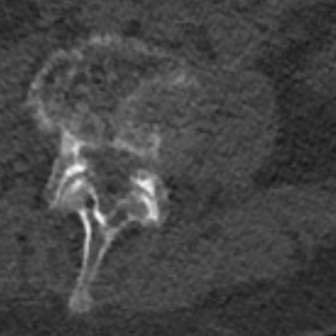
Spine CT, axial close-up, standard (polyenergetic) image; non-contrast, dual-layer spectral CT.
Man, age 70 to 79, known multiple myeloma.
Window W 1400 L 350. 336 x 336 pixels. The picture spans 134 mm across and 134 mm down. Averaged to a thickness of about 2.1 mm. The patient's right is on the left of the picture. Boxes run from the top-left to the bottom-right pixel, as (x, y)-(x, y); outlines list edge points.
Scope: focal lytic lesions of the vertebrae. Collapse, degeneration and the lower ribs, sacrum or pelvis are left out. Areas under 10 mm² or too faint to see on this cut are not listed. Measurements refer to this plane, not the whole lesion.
Region: lumbar spine.
Spine lesions on this image:
Osteolytic lesion, 12 by 5 mm, at (45, 62)-(66, 83). Osteolytic lesion, 17 by 7 mm, in 2 parts (size of the first), outline (78, 62) (84, 62) (83, 72) (87, 81) (85, 83) (78, 83) (73, 88) (73, 91) (76, 94) (80, 94) (80, 97) (68, 100) (64, 94) (69, 90) (69, 86) (79, 70) and (90, 61)-(105, 90).
Total: two osteolytic lesions. The largest measures 17 by 7 mm.